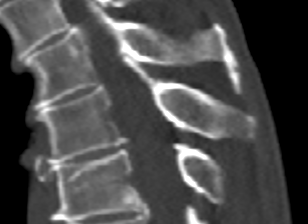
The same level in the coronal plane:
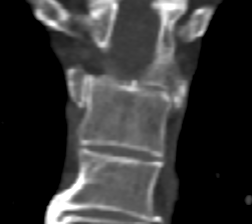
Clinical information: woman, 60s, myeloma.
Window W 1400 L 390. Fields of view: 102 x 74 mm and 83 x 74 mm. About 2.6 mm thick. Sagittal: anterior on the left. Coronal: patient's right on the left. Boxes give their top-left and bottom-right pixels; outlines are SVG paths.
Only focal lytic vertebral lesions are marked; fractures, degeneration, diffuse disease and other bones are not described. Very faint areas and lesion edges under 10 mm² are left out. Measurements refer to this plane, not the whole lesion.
Spine CT, one level in sagittal and coronal reformats, conventional reconstruction; non-contrast, dual-layer spectral CT.
Region: thoracic spine.
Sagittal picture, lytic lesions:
No lytic lesion is recorded on this cut.
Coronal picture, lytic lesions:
No focal lytic lesion is marked on this image.